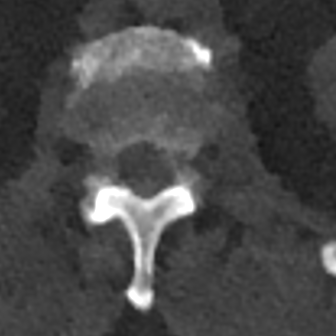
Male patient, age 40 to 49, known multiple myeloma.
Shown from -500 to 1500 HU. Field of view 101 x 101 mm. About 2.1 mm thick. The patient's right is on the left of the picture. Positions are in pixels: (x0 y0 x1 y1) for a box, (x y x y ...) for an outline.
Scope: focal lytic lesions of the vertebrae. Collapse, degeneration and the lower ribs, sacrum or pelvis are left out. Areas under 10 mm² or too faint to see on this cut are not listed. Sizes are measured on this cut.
Axial CT slice, enlarged on the vertebra, 40 keV virtual monoenergetic image; non-contrast, dual-layer spectral CT.
Region: lumbar spine.
Levels in the slice: L1 and L2.
Recorded lesions:
No lytic lesion was outlined on this cut.